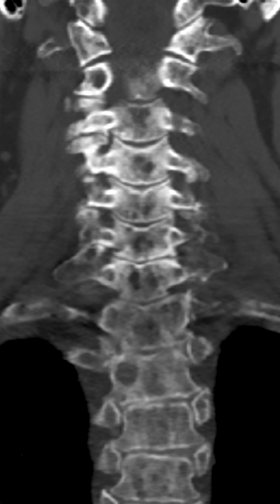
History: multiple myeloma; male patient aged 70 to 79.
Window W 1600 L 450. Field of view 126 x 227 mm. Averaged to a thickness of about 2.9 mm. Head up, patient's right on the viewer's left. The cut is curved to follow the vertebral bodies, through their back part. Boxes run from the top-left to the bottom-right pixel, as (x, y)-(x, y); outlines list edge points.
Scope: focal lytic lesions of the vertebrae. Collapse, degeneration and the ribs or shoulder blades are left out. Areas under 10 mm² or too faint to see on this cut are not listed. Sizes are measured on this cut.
Coronal reconstruction of a spine CT, conventional image; low-dose technique without contrast.
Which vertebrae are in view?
Levels shown: C1 to T4.
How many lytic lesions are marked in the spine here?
Nine lytic lesions.
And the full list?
- Lytic lesion, 6 mm, at (96, 74)-(104, 85).
- Lytic lesion, 6 mm, at (135, 110)-(147, 120).
- Lytic lesion, 5 mm, at (142, 163)-(151, 172).
- Lytic lesion, 10 mm, at (129, 268)-(138, 289).
- Lytic lesion, 5 mm, at (148, 277)-(156, 286).
- Lytic lesion, 6 mm, at (172, 302)-(179, 315).
- Lytic lesion, 10 mm, at (115, 363)-(137, 383).
- Lytic lesion, 6 mm, at (133, 478)-(143, 489).
- Lytic lesion, 5 mm, at (179, 463)-(188, 474).